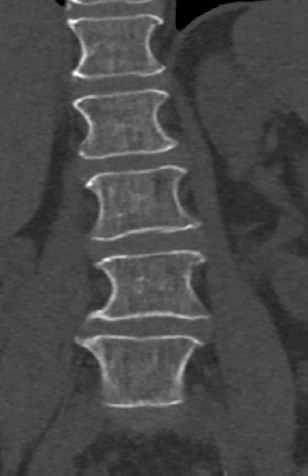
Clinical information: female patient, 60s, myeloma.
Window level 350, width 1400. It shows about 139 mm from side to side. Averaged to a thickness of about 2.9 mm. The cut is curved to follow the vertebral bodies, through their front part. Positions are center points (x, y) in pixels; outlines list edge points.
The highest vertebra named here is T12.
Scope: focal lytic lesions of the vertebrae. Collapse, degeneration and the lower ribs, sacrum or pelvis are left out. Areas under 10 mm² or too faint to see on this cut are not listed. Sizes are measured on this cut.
Coronal CT reformat of the spine, conventional reconstruction; unenhanced low-dose dual-energy scan.
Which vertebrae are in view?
The image shows T12 to L5.
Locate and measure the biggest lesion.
Focal osteolytic lesion, 13 x 7 mm, at center (161, 185).
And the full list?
Focal osteolytic lesion, 6 x 5 mm, at center (92, 37).
Focal osteolytic lesion, 8 x 4 mm, at center (96, 110).
Focal osteolytic lesion, 13 x 7 mm, at center (161, 185).
Focal osteolytic lesion, 6 x 3 mm, at center (132, 302).
Focal osteolytic lesion, 4 x 3 mm, at center (169, 270).